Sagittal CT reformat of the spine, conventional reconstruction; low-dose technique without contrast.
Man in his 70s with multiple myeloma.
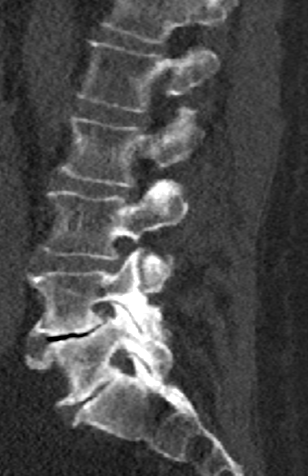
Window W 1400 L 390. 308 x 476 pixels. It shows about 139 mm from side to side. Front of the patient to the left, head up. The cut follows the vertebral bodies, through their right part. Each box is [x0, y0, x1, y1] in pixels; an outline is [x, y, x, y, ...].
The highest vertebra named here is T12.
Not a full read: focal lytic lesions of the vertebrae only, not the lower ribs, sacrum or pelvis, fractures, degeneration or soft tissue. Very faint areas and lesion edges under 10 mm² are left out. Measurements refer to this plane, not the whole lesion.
Vertebrae in view: T12 to L5.
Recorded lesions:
Osteolytic lesion, 13 by 8 mm, at [83, 206, 104, 231].
In all, one osteolytic lesion on this image.